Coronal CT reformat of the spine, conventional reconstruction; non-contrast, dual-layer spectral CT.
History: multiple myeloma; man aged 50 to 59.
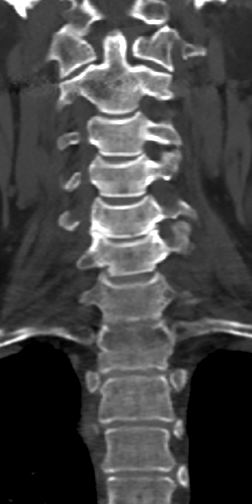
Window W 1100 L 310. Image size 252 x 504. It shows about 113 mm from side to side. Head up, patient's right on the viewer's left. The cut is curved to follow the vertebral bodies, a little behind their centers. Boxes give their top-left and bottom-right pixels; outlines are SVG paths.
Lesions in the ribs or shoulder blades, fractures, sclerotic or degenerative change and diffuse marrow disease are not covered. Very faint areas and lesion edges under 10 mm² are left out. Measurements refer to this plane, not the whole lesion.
Vertebrae in view: C1 to T4.
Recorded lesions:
12 by 6 mm lytic lesion, at x1=87 y1=81 x2=108 y2=99; about 90 HU inside. Lytic lesion, 29 by 11 mm, at x1=103 y1=323 x2=167 y2=347; about 90 HU inside.
Total: two lytic lesions. The largest measures 29 by 11 mm.